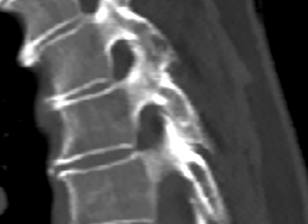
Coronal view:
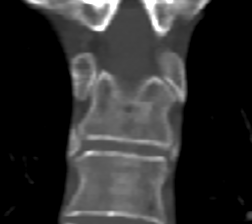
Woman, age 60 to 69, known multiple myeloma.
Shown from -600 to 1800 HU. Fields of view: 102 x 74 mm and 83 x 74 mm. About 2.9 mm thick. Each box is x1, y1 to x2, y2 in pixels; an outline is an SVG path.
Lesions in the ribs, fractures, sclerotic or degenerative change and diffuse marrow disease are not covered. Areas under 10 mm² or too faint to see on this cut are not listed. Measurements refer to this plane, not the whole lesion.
Two enlarged CT reformats of a vertebra, sagittal then coronal, 40 keV virtual monoenergetic image; low-dose technique without contrast.
Region: thoracic spine.
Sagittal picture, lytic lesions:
8 by 5 mm lytic lesion, at x1=82 y1=34 x2=100 y2=57.
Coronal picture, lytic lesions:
Lytic lesion, 8 by 4 mm, at x1=99 y1=85 x2=110 y2=110.